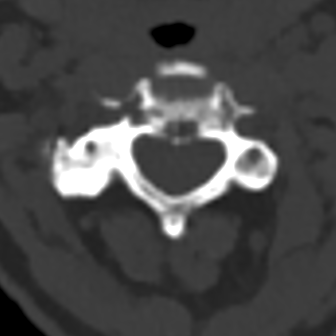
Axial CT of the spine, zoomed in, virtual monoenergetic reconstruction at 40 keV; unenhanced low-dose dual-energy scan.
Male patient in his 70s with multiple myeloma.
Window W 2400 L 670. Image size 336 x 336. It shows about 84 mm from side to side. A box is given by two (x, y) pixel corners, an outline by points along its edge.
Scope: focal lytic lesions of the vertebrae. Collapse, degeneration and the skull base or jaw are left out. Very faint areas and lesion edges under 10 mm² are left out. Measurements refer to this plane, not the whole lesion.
The slice lies in the cervical spine.
Vertebra: (50, 82)-(276, 237).
Recorded lesions:
7 mm lytic lesion, at (120, 98)-(143, 124). 6 mm lytic lesion, at (169, 121)-(193, 136).
In all, two lytic lesions on this image.